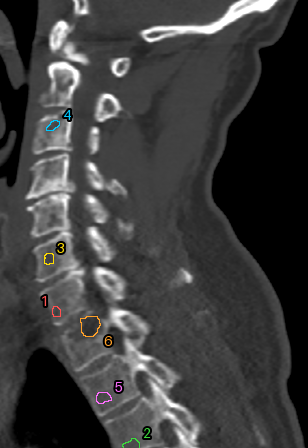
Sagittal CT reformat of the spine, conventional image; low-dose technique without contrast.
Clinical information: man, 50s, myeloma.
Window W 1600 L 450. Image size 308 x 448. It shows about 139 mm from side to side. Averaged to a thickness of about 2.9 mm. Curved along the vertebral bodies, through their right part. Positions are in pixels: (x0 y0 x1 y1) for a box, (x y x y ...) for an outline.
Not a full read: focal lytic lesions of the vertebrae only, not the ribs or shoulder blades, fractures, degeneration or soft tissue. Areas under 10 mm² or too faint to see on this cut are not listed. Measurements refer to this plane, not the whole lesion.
Levels shown: C1 to T4.
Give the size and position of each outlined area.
1. Focal osteolytic lesion, 4 mm, at (53 307 59 315).
2. Focal osteolytic lesion, partly visible, at (123 439 138 447).
3. Focal osteolytic lesion, 5 mm, at (45 254 52 263).
4. Focal osteolytic lesion, 6 mm, at (47 121 58 129).
5. 6 mm focal osteolytic lesion, at (97 393 110 402).
6. Focal osteolytic lesion, 10 mm, at (81 317 99 335).